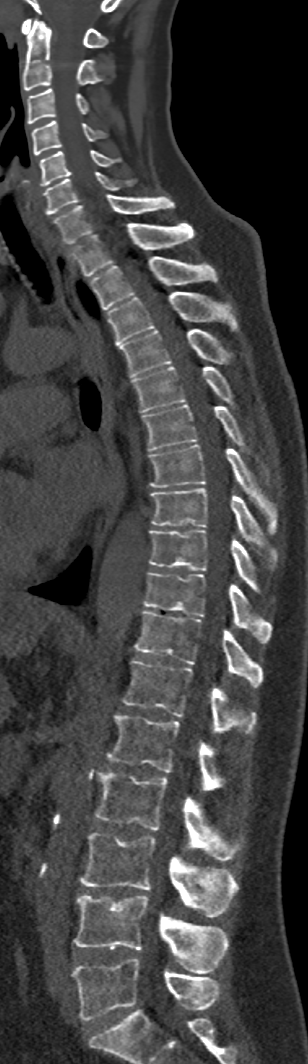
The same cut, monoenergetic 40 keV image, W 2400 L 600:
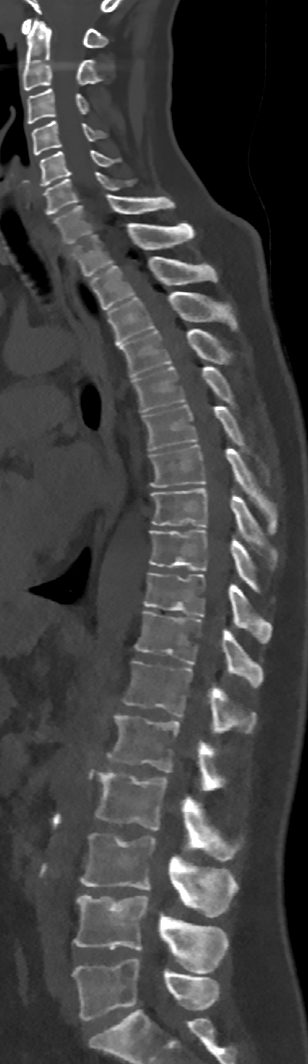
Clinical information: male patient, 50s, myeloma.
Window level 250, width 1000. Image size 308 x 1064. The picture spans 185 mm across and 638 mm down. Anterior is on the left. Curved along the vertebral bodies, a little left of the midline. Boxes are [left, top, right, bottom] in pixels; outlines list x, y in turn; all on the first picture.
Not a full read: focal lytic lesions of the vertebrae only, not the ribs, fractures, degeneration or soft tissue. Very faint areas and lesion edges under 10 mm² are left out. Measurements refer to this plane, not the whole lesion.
Top picture: spine CT, sagittal reformat, conventional reconstruction; low-dose technique without contrast.
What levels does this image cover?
The image shows C1 to L5.
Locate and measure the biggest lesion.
Focal osteolytic lesion, 1.3 x 0.6 cm, at [200, 344, 217, 357].
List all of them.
- Focal osteolytic lesion, 0.9 x 0.4 cm, at [31, 52, 44, 59].
- Focal osteolytic lesion, 0.9 x 0.7 cm, at [78, 238, 91, 251].
- Focal osteolytic lesion, 1.3 x 0.6 cm, at [200, 344, 217, 357].
- Focal osteolytic lesion, 0.8 x 0.7 cm, at [161, 509, 173, 520].
- Focal osteolytic lesion, 0.7 x 0.5 cm, at [189, 635, 197, 645].
- Focal osteolytic lesion, 0.8 x 0.6 cm, at [122, 964, 132, 976].